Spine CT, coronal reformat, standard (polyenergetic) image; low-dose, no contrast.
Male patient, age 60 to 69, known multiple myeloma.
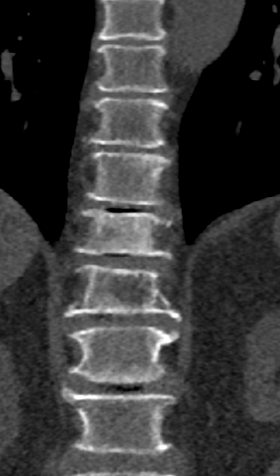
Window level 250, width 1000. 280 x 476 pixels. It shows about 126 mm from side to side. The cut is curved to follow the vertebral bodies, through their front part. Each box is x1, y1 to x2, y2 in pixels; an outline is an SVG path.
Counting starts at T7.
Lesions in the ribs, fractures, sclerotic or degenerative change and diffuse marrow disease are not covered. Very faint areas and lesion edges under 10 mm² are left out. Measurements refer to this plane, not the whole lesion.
The image shows T7 to L3.
Spine lesions on this image:
| Label | Size on this cut | Position |
|---|---|---|
| lytic lesion | 1.9 x 1.2 cm | x1=110 y1=276 x2=150 y2=304 |